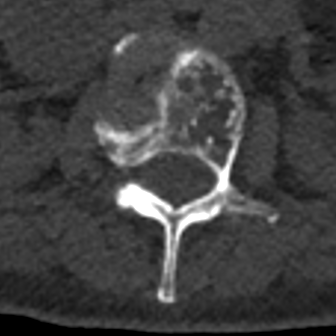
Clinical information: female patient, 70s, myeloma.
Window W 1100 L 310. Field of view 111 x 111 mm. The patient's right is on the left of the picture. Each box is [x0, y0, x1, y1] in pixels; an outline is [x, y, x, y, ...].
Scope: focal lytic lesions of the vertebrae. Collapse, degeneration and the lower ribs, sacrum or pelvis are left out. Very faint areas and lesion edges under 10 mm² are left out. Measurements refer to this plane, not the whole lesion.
Axial CT slice, enlarged on the vertebra, conventional image; unenhanced low-dose dual-energy scan.
Region: lumbar spine.
The vertebra's cross-section is at [96, 48, 276, 302].
Recorded lesions:
- Osteolytic lesion, 3.2 x 1.4 cm, seen as 2 separate areas, of which the first was measured, outline [204, 66, 209, 66, 212, 74, 222, 76, 222, 85, 213, 93, 216, 98, 224, 98, 227, 87, 231, 88, 228, 94, 231, 108, 224, 124, 228, 129, 228, 150, 221, 162, 215, 159, 215, 155, 222, 154, 223, 150, 215, 144, 212, 136, 207, 136, 202, 145, 191, 141, 188, 135, 188, 126, 194, 125, 200, 114, 213, 109, 207, 101, 200, 99, 200, 96, 205, 94, 200, 82, 200, 70] and [179, 75, 193, 91].